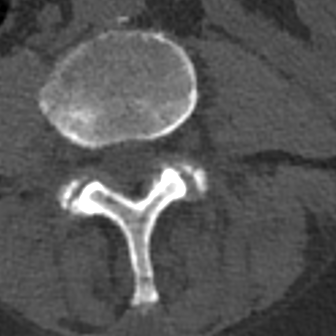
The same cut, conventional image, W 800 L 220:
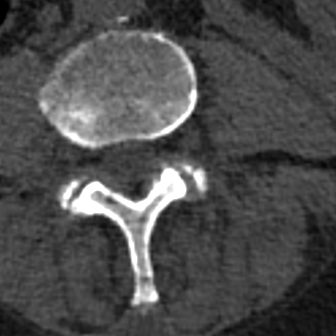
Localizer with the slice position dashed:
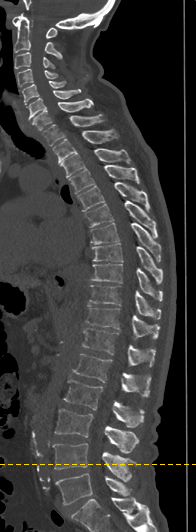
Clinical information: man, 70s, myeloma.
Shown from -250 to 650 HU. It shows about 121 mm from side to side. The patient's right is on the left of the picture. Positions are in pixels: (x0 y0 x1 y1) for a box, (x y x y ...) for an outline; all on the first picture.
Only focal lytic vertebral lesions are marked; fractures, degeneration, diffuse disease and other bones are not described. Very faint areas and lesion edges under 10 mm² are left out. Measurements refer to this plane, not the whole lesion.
Top picture: axial CT of the spine, zoomed in, monoenergetic 80 keV image; low-dose technique without contrast.
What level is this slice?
Levels in the slice: L4 and L5.
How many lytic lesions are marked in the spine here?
No lytic lesion was outlined on this cut.